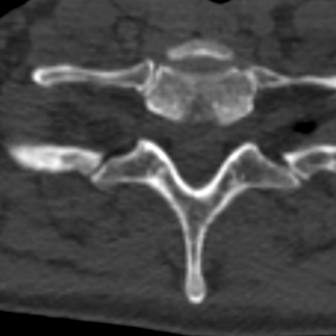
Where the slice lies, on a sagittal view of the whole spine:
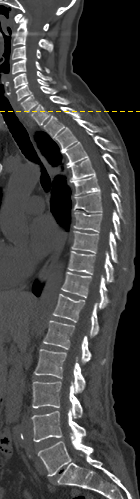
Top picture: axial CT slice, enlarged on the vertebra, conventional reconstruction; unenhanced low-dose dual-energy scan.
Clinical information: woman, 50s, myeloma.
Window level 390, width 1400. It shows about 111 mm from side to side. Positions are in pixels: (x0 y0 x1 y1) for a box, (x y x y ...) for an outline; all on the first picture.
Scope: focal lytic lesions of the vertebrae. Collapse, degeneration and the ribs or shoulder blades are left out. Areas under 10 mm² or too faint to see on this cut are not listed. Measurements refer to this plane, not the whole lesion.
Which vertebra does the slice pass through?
The slice cuts parts of C7, T1 and T2.
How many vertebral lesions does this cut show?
One osteolytic lesion.
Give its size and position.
Osteolytic lesion, 0.7 x 0.5 cm, at (239 161 260 178).